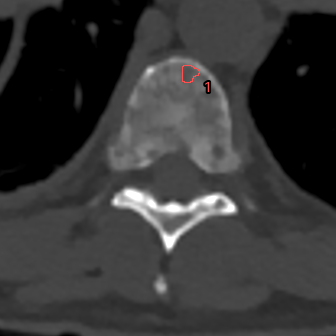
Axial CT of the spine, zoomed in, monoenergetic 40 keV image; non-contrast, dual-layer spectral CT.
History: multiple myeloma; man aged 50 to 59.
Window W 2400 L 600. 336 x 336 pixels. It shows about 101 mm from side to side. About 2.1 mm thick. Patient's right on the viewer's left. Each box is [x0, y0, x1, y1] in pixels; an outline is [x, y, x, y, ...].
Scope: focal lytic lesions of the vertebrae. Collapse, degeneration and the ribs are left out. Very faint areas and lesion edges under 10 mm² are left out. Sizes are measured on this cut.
Region: thoracic spine.
Level: T7.
The vertebra's cross-section is at [111, 56, 236, 250].
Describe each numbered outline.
1. 5 by 5 mm osteolytic lesion, at [183, 66, 198, 81].